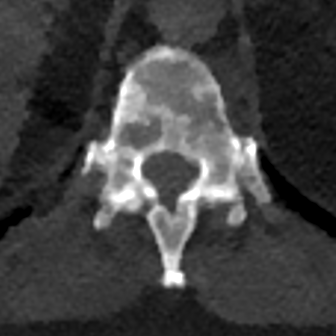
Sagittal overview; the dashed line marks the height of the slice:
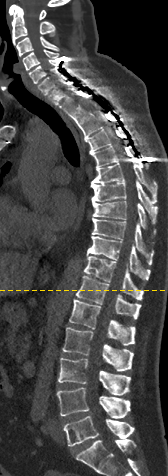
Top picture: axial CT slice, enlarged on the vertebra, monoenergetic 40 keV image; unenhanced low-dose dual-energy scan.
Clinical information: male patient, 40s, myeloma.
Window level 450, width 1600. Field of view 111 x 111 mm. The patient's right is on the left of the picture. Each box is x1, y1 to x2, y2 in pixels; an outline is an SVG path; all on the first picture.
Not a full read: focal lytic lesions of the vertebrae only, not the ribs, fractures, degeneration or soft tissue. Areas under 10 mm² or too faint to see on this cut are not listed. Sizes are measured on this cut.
The slice cuts parts of T11 and T12.
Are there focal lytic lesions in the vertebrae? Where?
14 by 9 mm focal osteolytic lesion, at x1=120 y1=117 x2=160 y2=148.